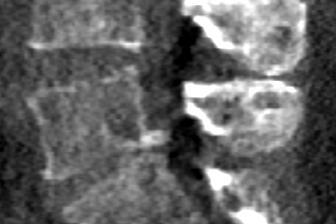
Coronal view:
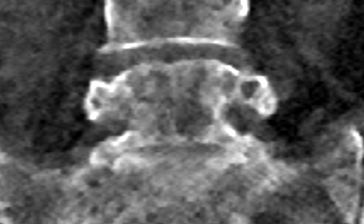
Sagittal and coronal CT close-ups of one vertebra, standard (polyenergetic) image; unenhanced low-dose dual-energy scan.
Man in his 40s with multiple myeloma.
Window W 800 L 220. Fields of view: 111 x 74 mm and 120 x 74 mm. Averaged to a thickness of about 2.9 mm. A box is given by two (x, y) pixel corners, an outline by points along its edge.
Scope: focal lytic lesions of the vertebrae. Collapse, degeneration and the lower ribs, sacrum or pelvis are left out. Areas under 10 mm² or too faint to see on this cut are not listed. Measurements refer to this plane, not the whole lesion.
The pictures show the lumbar spine.
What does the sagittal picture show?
- 7 x 5 mm focal osteolytic lesion, at (40, 97)-(56, 118).
- 14 x 10 mm focal osteolytic lesion, outline (121, 103) (130, 103) (136, 111) (134, 122) (139, 131) (138, 140) (126, 140) (111, 134) (108, 129) (105, 113).
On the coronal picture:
- 12 x 7 mm focal osteolytic lesion, outline (160, 1) (173, 5) (175, 15) (151, 28) (147, 26) (141, 15).
- 24 x 16 mm focal osteolytic lesion, outline (197, 73) (202, 74) (198, 80) (198, 101) (210, 119) (210, 123) (201, 127) (196, 135) (189, 137) (180, 135) (176, 131) (176, 125) (170, 120) (166, 128) (167, 134) (162, 135) (158, 128) (158, 116) (168, 115) (171, 110) (163, 105) (164, 101) (167, 98) (189, 97) (188, 89) (196, 80).
- 5 x 4 mm focal osteolytic lesion, at (244, 81)-(256, 97).
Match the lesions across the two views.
Sagittal (105, 103)-(139, 140) matches coronal (157, 73)-(210, 137); AP 11 mm, transverse 18 mm, craniocaudal 21 mm.